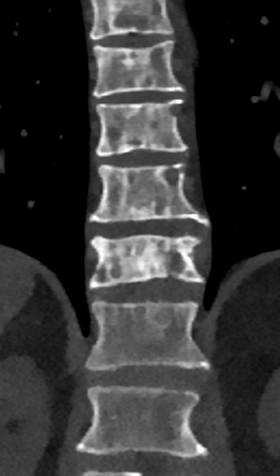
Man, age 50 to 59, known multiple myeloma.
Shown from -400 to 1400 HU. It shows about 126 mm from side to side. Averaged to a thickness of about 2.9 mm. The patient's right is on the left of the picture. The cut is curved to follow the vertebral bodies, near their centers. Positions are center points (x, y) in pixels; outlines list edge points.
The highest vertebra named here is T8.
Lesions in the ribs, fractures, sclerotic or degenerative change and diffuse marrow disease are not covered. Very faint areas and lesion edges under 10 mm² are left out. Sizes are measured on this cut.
Spine CT, coronal reformat, virtual monoenergetic reconstruction at 40 keV; non-contrast, dual-layer spectral CT.
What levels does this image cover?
Levels shown: T8 to L3.
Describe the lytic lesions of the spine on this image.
- Osteolytic lesion, 17 x 10 mm, outline (123, 6) (130, 8) (130, 11) (134, 15) (145, 15) (151, 25) (143, 30) (138, 29) (134, 25) (114, 25) (114, 21) (122, 11).
- Osteolytic lesion, partly visible, at center (156, 7).
- Osteolytic lesion, 16 x 7 mm, outline (155, 48) (161, 48) (163, 50) (161, 58) (166, 70) (165, 81) (163, 83) (158, 83) (162, 76) (151, 66) (151, 53).
- Osteolytic lesion, 10 x 6 mm, at center (113, 138).
- Osteolytic lesion, 6 x 5 mm, at center (174, 110).
- Osteolytic lesion, 7 x 4 mm, at center (113, 197).
- Osteolytic lesion, 7 x 4 mm, at center (160, 206).
- Osteolytic lesion, 9 x 7 mm, at center (173, 176).
- Osteolytic lesion, 8 x 3 mm, seen as 2 separate areas, of which the first was measured, center (115, 268) and center (101, 274).
- Osteolytic lesion, 11 x 6 mm, at center (173, 262).
- Osteolytic lesion, 10 x 5 mm, at center (174, 327).